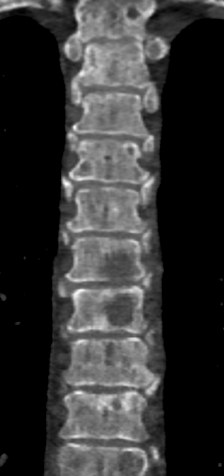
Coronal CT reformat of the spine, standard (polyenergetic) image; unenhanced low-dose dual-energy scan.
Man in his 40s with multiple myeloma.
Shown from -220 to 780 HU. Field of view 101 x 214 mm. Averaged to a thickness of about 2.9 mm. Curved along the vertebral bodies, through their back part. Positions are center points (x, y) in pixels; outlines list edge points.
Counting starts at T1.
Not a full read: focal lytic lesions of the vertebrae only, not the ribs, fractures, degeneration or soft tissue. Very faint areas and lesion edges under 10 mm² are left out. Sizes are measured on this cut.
Levels shown: T1 to T10.
Recorded lesions:
[{"label": "focal osteolytic lesion", "size": "5 x 4 mm", "location": "center (133, 12)"},
{"label": "focal osteolytic lesion", "size": "5 x 4 mm", "location": "center (85, 166)"},
{"label": "focal osteolytic lesion", "size": "16 x 12 mm", "location": "outline (122, 254) (126, 254) (135, 266) (135, 271) (129, 279) (111, 279) (105, 273) (100, 272) (100, 268) (107, 260) (120, 260)"},
{"label": "focal osteolytic lesion", "size": "15 x 12 mm", "location": "outline (117, 296) (127, 296) (131, 298) (131, 320) (122, 325) (112, 324) (109, 321) (108, 314) (104, 308) (105, 303) (113, 301)"},
{"label": "focal osteolytic lesion", "size": "10 x 5 mm", "location": "center (109, 353)"},
{"label": "focal osteolytic lesion", "size": "5 x 3 mm", "location": "center (116, 404)"},
{"label": "focal osteolytic lesion", "size": "6 x 5 mm", "location": "center (75, 462)"},
{"label": "focal osteolytic lesion", "size": "partly visible", "location": "seen as 2 separate areas, center (126, 464) and center (100, 465)"}]